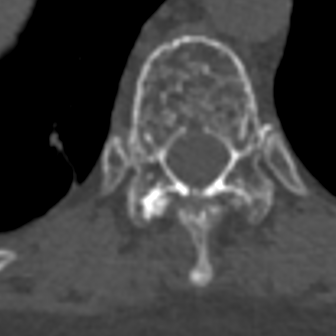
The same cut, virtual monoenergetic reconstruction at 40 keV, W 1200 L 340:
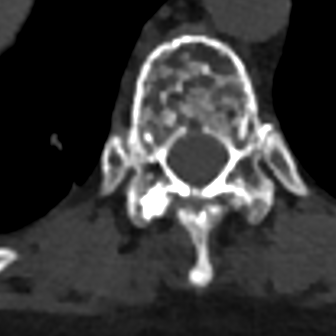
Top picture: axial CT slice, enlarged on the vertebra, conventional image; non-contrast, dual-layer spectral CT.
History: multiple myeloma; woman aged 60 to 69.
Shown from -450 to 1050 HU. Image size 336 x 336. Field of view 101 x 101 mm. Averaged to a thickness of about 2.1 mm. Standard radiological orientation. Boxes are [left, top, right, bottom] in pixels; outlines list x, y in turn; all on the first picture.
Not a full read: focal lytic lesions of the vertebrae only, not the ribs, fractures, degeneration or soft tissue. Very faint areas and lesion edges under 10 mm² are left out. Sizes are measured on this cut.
Thoracic spine.
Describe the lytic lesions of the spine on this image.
2.2 x 0.9 cm focal osteolytic lesion, in 3 parts (size of the first), outline [196, 43, 201, 43, 229, 59, 234, 72, 217, 74, 203, 61, 191, 61, 187, 55, 182, 57, 184, 67, 167, 67, 164, 64, 164, 59, 180, 46, 192, 46], outline [200, 75, 208, 76, 211, 85, 191, 87, 185, 98, 173, 110, 164, 107, 155, 113, 151, 107, 144, 105, 152, 82, 157, 79, 170, 76, 174, 79, 159, 93, 159, 102, 164, 104, 173, 92, 183, 88, 184, 82] and [215, 85, 242, 97].
Total: one focal osteolytic lesion.